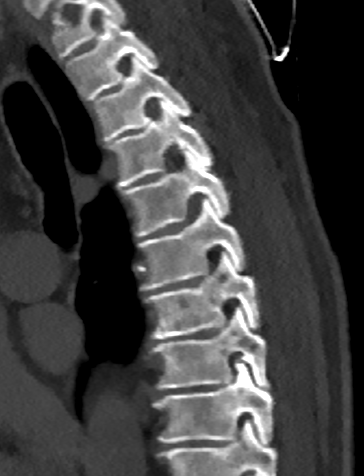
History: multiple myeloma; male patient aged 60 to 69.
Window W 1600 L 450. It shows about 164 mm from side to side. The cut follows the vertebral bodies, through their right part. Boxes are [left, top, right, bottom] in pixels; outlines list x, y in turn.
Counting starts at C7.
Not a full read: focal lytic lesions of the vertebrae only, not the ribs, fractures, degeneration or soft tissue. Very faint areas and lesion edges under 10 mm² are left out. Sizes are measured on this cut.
Sagittal CT reformat of the spine, 40 keV virtual monoenergetic image; unenhanced low-dose dual-energy scan.
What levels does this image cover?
Vertebrae in view: C7 to T10.
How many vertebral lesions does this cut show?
One focal osteolytic lesion.
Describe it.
- Focal osteolytic lesion, 11 by 9 mm, at [61, 4, 82, 26].